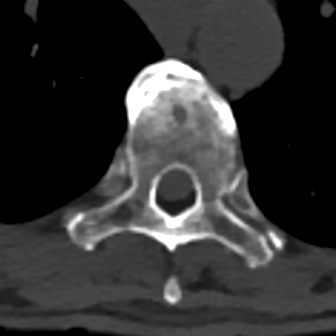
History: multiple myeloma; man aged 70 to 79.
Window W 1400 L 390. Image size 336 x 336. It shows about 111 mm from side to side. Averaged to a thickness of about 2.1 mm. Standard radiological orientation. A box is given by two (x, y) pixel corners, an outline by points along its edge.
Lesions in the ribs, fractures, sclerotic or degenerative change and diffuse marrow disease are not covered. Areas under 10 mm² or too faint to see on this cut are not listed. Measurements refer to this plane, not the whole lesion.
Spine CT, axial close-up, monoenergetic 40 keV image; non-contrast, dual-layer spectral CT.
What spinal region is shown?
Thoracic spine.
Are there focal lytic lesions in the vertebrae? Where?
No lytic lesion is recorded on this cut.